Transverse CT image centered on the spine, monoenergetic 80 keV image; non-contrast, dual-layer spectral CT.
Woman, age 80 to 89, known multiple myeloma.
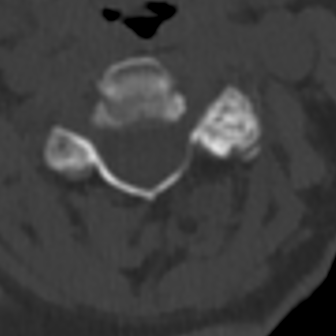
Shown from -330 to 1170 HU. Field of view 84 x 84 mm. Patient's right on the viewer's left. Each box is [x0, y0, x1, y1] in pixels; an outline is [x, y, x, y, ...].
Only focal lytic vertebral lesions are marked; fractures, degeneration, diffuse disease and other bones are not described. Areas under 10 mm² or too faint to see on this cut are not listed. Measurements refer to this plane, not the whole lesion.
The slice lies in the cervical spine.
Findings:
No lytic lesion is recorded on this cut.